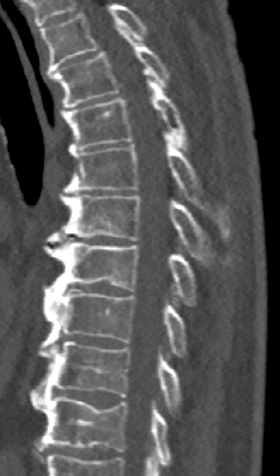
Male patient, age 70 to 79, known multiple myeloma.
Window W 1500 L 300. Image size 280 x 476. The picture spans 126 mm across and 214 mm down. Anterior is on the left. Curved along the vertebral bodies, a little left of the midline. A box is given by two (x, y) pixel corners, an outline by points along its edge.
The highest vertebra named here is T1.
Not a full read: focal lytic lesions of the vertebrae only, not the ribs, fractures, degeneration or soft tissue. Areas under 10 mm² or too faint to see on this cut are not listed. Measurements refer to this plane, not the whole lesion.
Sagittal CT reformat of the spine, conventional image; low-dose technique without contrast.
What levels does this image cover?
Vertebrae in view: T1 to T11.
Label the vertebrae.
T1: (23, 0)-(75, 25)
T2: (41, 4)-(144, 72)
T3: (52, 32)-(168, 107)
T4: (63, 73)-(186, 150)
T5: (65, 145)-(229, 232)
T6: (48, 195)-(210, 260)
T7: (46, 242)-(194, 304)
T8: (41, 288)-(186, 356)
T9: (32, 342)-(181, 412)
T10: (31, 396)-(171, 466)
T11: (46, 455)-(160, 475)
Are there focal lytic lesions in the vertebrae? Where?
- 8 mm focal lytic lesion, at (76, 21)-(84, 37).
- 16 mm focal lytic lesion, outline (76, 351) (83, 363) (77, 363) (71, 366) (76, 373) (75, 380) (71, 384) (63, 384) (63, 378) (67, 375) (67, 363) (70, 356); about 40 HU inside.
- 18 mm focal lytic lesion, at (59, 402)-(76, 440); about 70 HU inside.
- Partly shown focal lytic lesion, at (77, 469)-(88, 475).